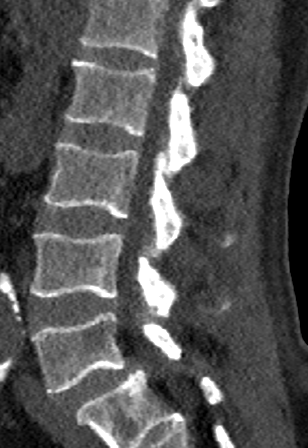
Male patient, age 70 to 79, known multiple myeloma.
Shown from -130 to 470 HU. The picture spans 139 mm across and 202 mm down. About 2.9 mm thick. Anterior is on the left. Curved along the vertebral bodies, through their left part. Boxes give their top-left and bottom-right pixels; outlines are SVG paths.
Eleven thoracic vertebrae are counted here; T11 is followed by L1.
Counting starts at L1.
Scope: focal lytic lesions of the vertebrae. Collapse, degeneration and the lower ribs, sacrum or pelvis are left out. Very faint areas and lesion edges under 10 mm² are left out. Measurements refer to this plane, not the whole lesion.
Spine CT, sagittal reformat, virtual monoenergetic reconstruction at 80 keV; non-contrast, dual-layer spectral CT.
The image shows L1 to L5.
Recorded lesions:
- 16 mm focal lytic lesion, outline M102 321L110 325L105 329L104 348L87 350L84 347V333L88 328Z.